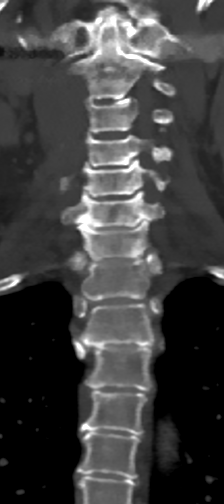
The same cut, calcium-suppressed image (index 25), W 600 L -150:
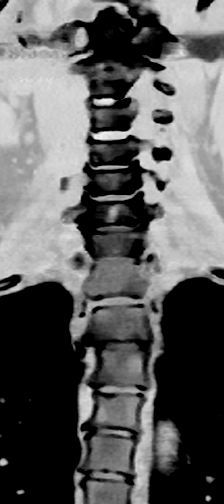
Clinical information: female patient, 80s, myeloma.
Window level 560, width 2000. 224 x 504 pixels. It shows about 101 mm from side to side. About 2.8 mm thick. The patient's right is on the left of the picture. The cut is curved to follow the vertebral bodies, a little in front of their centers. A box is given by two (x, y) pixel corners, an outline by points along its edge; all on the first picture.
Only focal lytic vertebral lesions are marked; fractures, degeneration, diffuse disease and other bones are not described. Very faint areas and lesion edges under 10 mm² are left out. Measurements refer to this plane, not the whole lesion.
Top picture: coronal reconstruction of a spine CT, virtual monoenergetic reconstruction at 40 keV; low-dose, no contrast.
Levels shown: C1 to T6.
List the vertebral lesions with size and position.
5 x 3 mm osteolytic lesion, at (130, 98)-(136, 109). 6 x 3 mm osteolytic lesion, at (109, 204)-(120, 215).
Summary: two osteolytic lesions.